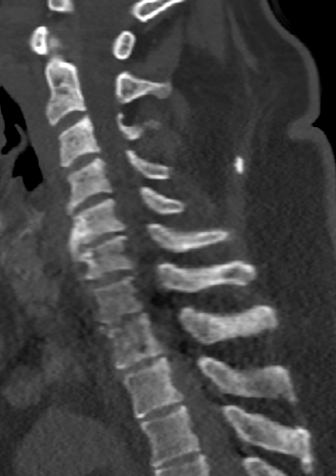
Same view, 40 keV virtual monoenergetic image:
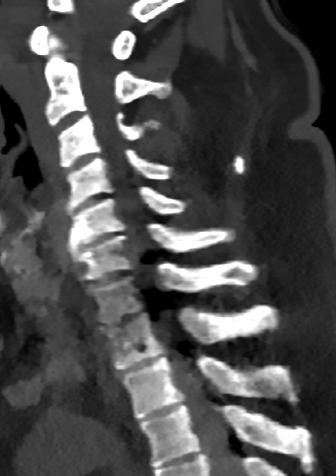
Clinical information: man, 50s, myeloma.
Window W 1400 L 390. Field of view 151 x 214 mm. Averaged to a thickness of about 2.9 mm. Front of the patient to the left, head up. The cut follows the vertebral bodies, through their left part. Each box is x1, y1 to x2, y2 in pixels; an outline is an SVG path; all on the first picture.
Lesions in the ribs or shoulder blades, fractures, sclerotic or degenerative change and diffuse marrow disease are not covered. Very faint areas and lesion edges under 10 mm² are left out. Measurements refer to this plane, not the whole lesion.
First image: sagittal CT reformat of the spine, conventional image; low-dose technique without contrast.
The image shows C1 to T4.
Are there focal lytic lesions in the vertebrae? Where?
- Lytic lesion, 7 x 5 mm, at x1=132 y1=339 x2=146 y2=351.